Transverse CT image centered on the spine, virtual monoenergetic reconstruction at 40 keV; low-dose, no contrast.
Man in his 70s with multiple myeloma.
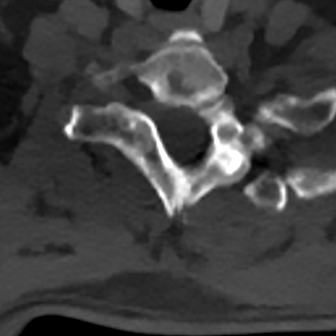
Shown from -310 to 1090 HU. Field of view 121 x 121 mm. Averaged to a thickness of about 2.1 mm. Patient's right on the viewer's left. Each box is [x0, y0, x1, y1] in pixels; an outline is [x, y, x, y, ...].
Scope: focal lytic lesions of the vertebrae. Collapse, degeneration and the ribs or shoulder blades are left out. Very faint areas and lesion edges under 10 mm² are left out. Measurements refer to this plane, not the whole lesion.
Region: cervical and thoracic spine.
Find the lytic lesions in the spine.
Lytic lesion, 8 mm, at [168, 73, 184, 93].
In all, one lytic lesion on this image.